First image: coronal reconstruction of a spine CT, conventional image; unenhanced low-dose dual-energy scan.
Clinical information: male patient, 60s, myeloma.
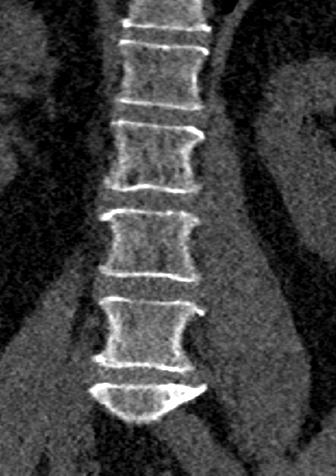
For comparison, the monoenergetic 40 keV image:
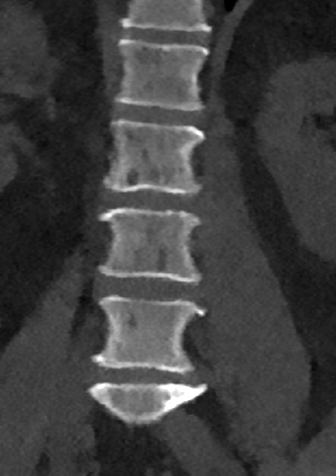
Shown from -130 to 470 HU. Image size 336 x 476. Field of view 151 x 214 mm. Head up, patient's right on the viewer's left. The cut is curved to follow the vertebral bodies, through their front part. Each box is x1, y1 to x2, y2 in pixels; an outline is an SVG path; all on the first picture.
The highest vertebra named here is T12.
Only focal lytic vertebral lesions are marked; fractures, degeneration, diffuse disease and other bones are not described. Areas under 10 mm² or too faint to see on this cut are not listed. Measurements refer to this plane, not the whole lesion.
The image shows T12 to L5.
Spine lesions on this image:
Lytic lesion, 0.7 x 0.5 cm, at x1=127 y1=170 x2=137 y2=183. 1.2 x 0.4 cm lytic lesion, at x1=157 y1=246 x2=166 y2=271.
Total: two lytic lesions. The largest measures 1.2 x 0.4 cm.